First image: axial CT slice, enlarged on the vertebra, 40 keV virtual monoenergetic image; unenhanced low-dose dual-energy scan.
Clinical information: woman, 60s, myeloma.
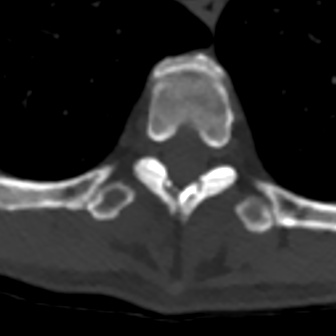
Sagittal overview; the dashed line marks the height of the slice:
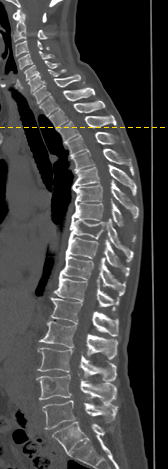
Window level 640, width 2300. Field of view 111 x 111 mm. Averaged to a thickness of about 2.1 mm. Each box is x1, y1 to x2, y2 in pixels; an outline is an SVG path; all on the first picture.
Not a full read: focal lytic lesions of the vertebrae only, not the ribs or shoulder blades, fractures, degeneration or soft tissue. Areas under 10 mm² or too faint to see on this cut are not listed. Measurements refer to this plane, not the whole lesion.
The slice cuts parts of T2, T3 and T4.
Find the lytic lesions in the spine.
No focal lytic lesion is marked on this image.